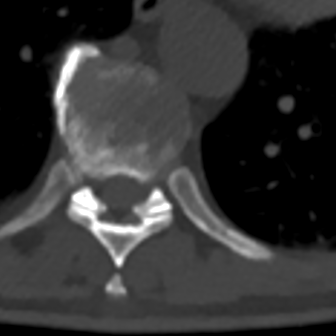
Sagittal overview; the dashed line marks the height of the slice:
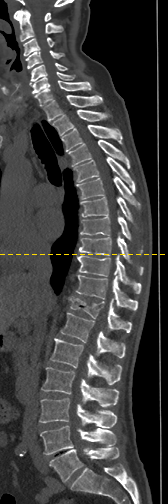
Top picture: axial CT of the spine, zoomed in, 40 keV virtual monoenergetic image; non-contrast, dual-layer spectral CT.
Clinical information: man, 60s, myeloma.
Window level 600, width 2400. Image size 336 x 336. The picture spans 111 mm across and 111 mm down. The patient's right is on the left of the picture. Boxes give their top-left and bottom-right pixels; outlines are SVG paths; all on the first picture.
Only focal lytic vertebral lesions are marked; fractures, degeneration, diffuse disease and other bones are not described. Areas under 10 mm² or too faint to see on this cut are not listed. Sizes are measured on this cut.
The slice cuts parts of T9 and T10.
Spine lesions on this image:
No focal lytic lesion is marked on this image.